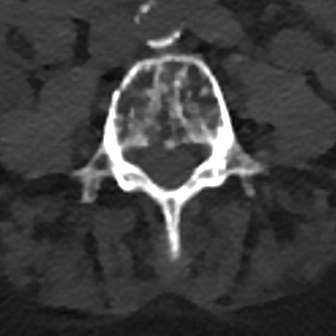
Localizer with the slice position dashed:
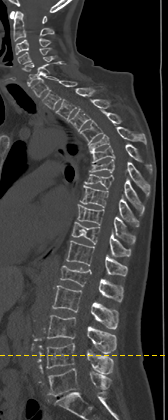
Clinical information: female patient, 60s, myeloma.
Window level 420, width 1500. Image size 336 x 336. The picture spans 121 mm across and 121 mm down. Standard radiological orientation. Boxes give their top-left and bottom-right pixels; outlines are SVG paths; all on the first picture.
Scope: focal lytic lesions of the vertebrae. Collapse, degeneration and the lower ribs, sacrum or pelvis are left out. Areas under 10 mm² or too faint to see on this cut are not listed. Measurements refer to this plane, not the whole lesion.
First image: axial CT of the spine, zoomed in, monoenergetic 40 keV image; low-dose, no contrast.
Level: L4.
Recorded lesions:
Focal lytic lesion, 27 x 10 mm, in 4 parts (size of the first), outline M143 70L152 72V86L144 89L141 93L146 98L145 105L141 109L135 107L130 109L127 115V136L121 138L123 115L118 112L117 103L121 94Z, outline M191 65H195L211 84L210 88L204 86L201 89V95L210 94L217 101L205 117L195 102L180 100V90L188 81V68Z, outline M163 94H167L165 99L168 104V122L171 130L174 131L178 127H183L184 133L179 137L173 134L161 145H157L147 132L148 130L156 132L161 127L156 116L163 106L161 103V95Z and x1=161 y1=62 x2=181 y2=82.
Summary: one focal lytic lesion.